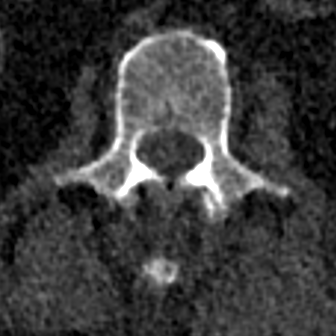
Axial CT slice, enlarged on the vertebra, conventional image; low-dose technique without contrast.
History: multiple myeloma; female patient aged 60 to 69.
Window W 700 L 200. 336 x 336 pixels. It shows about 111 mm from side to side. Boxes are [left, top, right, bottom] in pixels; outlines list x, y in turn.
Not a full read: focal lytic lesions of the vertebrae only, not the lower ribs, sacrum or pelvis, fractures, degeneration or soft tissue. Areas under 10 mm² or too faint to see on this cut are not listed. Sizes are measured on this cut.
Lumbar spine.
Levels in the slice: L1 and L2.
Lesions:
10 by 4 mm lytic lesion, at [124, 88, 138, 116].
Summary: one lytic lesion.